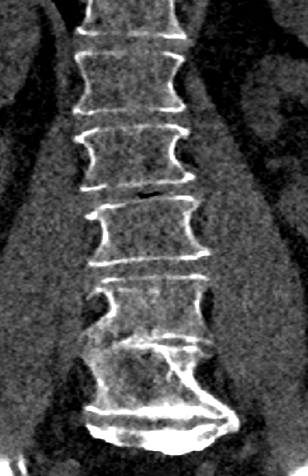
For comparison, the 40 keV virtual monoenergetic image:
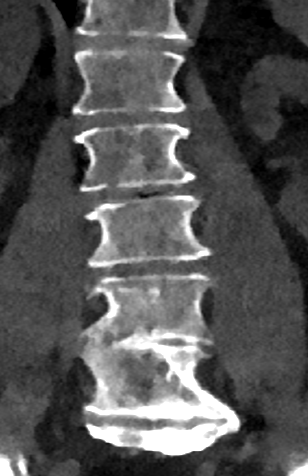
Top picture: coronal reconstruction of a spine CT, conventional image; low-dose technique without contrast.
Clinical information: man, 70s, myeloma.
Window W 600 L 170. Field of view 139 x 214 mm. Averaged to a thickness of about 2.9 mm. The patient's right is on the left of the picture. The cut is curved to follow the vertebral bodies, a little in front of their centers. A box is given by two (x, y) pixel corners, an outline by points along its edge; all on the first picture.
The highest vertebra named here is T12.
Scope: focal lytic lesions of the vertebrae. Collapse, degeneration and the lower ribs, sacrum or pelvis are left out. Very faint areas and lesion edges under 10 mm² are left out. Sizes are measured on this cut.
Vertebrae in view: T12 to L5.
Spine lesions on this image:
11 mm lytic lesion, at (146, 149)-(161, 170). 4 mm lytic lesion, at (157, 240)-(164, 248). 5 mm lytic lesion, at (147, 323)-(154, 331). 24 mm lytic lesion, outline (144, 354) (149, 354) (154, 359) (165, 360) (169, 368) (165, 378) (158, 373) (152, 376) (150, 399) (146, 404) (143, 404) (136, 397) (136, 391) (140, 388) (134, 383) (125, 382) (127, 371) (121, 366) (121, 362) (126, 355) (141, 360).
In all, four lytic lesions on this image. Largest: 24 mm.